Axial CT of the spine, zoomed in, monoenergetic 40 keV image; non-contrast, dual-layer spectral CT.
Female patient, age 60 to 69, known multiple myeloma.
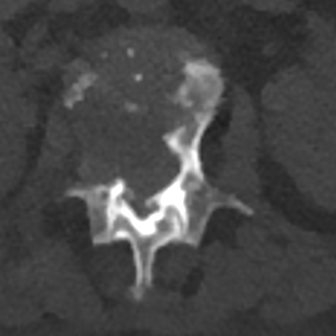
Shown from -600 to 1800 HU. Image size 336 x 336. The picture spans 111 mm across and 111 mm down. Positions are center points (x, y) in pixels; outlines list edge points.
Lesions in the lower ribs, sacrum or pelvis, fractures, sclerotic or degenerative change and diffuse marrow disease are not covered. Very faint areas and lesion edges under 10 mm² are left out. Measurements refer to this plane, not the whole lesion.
Region: lumbar spine.
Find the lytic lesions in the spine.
No focal lytic lesion is marked on this image.